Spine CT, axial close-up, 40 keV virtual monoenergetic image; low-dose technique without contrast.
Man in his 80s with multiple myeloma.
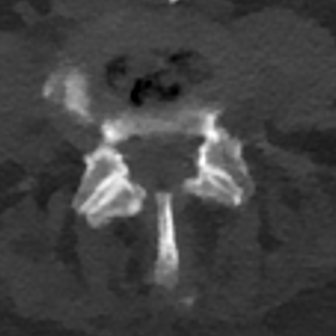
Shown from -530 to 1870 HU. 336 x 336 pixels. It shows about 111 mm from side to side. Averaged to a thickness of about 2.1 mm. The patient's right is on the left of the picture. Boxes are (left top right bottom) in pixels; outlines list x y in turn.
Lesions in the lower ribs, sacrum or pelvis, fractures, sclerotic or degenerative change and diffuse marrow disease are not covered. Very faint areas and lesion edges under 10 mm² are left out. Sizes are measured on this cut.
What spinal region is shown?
Region: lumbar spine.
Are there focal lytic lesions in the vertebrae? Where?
No lytic lesion was outlined on this cut.